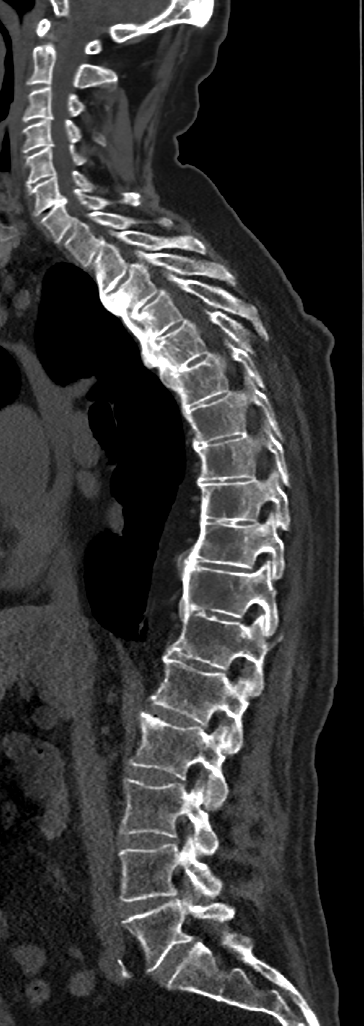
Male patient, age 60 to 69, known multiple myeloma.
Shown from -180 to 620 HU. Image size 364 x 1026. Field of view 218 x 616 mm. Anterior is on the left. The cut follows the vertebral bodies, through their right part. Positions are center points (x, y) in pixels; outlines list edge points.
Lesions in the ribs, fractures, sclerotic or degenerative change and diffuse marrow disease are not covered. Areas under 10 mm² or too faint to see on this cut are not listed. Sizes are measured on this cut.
Sagittal CT reformat of the spine, conventional reconstruction; non-contrast, dual-layer spectral CT.
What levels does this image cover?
The image shows C1 to L5.
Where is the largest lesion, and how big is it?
3.6 x 2.0 cm focal osteolytic lesion, outline (172, 666) (185, 669) (193, 675) (196, 673) (210, 678) (219, 687) (216, 693) (221, 697) (219, 701) (214, 698) (211, 701) (206, 699) (196, 706) (190, 699) (188, 703) (186, 698) (178, 701) (176, 689) (169, 695) (170, 683) (168, 679).
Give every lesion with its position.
1.9 x 1.5 cm focal osteolytic lesion, in 2 parts (size of the first), outline (225, 445) (227, 445) (231, 449) (232, 469) (224, 475) (219, 475) (208, 468) (207, 455) (211, 449) (216, 450) (217, 453) (220, 452) (221, 448) (221, 450) (224, 451) and outline (198, 409) (201, 409) (203, 412) (206, 413) (208, 417) (211, 413) (214, 417) (219, 415) (217, 430) (214, 429) (207, 434) (199, 430) (193, 416) (194, 412).
2.1 x 1.8 cm focal osteolytic lesion, outline (224, 486) (228, 486) (230, 489) (237, 491) (239, 497) (237, 513) (231, 517) (228, 517) (224, 513) (221, 516) (214, 516) (210, 508) (210, 497) (212, 492) (215, 489) (219, 490).
1.7 x 1.3 cm focal osteolytic lesion, outline (220, 527) (230, 528) (231, 533) (234, 537) (234, 541) (227, 542) (224, 548) (220, 548) (217, 544) (209, 541) (207, 538) (207, 535) (211, 531) (218, 529).
3.1 x 2.2 cm focal osteolytic lesion, outline (207, 572) (227, 574) (231, 579) (235, 576) (239, 578) (239, 587) (233, 594) (235, 598) (232, 605) (233, 611) (216, 608) (212, 602) (199, 605) (193, 600) (193, 588) (197, 584) (197, 578) (200, 573).
0.6 x 0.5 cm focal osteolytic lesion, at center (259, 588).
2.5 x 1.8 cm focal osteolytic lesion, outline (191, 616) (223, 624) (222, 639) (219, 643) (217, 638) (212, 640) (208, 646) (195, 646) (190, 643) (185, 634).
3.6 x 2.0 cm focal osteolytic lesion, outline (172, 666) (185, 669) (193, 675) (196, 673) (210, 678) (219, 687) (216, 693) (221, 697) (219, 701) (214, 698) (211, 701) (206, 699) (196, 706) (190, 699) (188, 703) (186, 698) (178, 701) (176, 689) (169, 695) (170, 683) (168, 679).
0.6 x 0.5 cm focal osteolytic lesion, at center (208, 754).